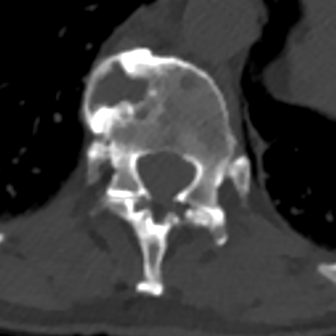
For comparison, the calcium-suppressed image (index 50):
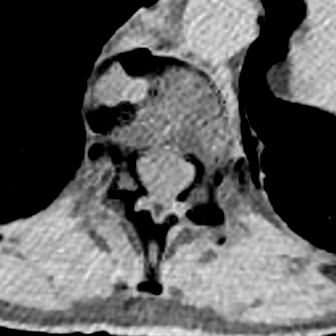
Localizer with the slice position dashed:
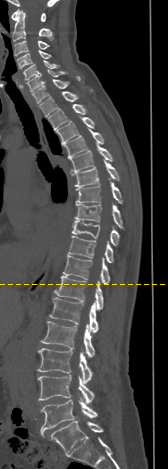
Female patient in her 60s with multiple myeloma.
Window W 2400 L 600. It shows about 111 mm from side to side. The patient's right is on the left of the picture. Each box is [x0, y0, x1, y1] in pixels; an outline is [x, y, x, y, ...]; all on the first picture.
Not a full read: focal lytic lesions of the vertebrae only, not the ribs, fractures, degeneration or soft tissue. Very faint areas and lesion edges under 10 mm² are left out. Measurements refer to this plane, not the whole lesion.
First image: axial CT of the spine, zoomed in, virtual monoenergetic reconstruction at 40 keV; unenhanced low-dose dual-energy scan.
Levels in the slice: T11 and T12.
Findings:
- Focal lytic lesion, 19 x 14 mm, outline [116, 64, 132, 80, 148, 81, 143, 98, 137, 102, 121, 100, 113, 105, 105, 100, 94, 102, 93, 95, 98, 86, 97, 82, 103, 79].
- Focal lytic lesion, 5 x 4 mm, at [181, 76, 193, 88].